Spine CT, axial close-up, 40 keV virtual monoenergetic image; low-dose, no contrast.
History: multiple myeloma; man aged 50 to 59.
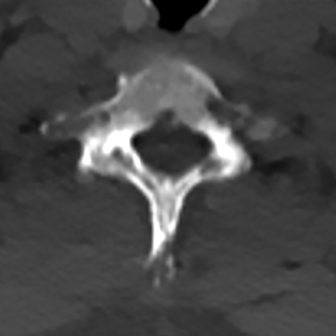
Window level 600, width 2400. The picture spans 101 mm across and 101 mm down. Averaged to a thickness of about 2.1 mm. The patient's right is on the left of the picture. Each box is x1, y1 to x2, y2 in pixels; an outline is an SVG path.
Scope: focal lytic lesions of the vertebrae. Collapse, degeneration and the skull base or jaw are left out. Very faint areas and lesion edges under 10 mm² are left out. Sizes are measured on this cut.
Region: cervical spine.
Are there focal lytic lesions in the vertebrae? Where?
[{"label": "focal osteolytic lesion", "size": "1.2 x 0.7 cm", "location": "x1=150 y1=111 x2=189 y2=133"},
{"label": "focal osteolytic lesion", "size": "0.9 x 0.6 cm", "location": "x1=205 y1=95 x2=233 y2=123"}]